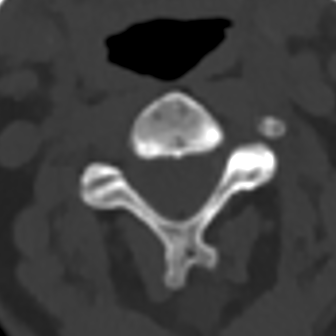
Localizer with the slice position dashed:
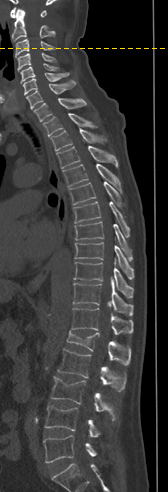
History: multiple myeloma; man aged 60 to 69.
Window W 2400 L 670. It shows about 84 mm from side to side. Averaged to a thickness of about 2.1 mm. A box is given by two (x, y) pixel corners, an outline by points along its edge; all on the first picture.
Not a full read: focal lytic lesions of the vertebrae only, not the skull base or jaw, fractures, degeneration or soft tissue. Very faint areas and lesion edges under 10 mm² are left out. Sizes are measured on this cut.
First image: axial CT slice, enlarged on the vertebra, monoenergetic 40 keV image; low-dose technique without contrast.
The slice passes through C3.
Vertebra: (84, 93)-(284, 286).
Spine lesions on this image:
No lytic lesion is recorded on this cut.